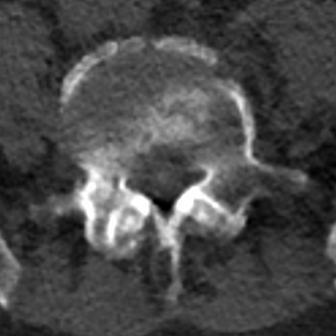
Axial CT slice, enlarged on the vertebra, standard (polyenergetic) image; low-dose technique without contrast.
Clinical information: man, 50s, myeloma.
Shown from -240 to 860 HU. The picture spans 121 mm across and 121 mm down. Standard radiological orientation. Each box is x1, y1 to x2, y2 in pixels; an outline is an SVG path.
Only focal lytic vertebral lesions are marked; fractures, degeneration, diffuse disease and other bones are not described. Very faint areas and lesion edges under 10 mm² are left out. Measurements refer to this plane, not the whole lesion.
Lumbar spine.
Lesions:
- Focal osteolytic lesion, 10 by 4 mm, at x1=259 y1=175 x2=282 y2=190.